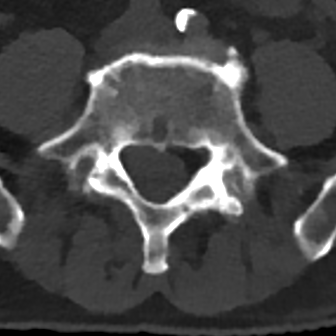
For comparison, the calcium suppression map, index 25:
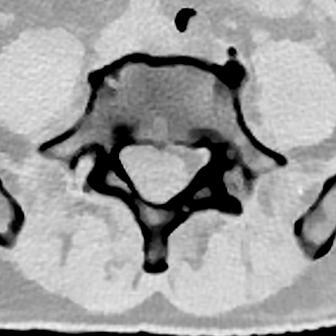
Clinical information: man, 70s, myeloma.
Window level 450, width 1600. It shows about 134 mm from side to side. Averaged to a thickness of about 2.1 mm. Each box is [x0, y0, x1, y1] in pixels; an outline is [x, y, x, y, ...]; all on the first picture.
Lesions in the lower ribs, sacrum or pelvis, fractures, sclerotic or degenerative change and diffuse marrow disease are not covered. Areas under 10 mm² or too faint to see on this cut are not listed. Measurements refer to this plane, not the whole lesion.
Top picture: transverse CT image centered on the spine, 40 keV virtual monoenergetic image; low-dose technique without contrast.
Region: lumbar spine.
This is L5.
L5 lies at [38, 47, 285, 272].
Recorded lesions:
No lytic lesion is recorded on this cut.